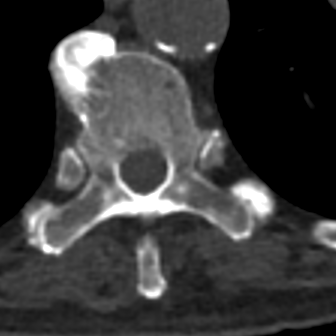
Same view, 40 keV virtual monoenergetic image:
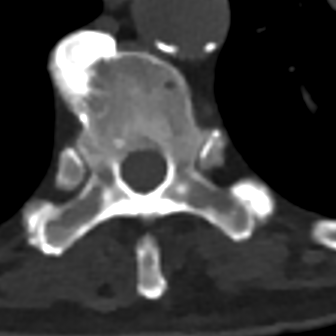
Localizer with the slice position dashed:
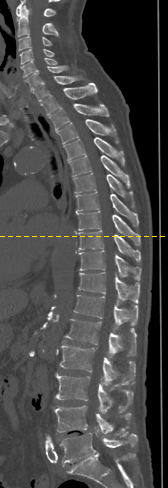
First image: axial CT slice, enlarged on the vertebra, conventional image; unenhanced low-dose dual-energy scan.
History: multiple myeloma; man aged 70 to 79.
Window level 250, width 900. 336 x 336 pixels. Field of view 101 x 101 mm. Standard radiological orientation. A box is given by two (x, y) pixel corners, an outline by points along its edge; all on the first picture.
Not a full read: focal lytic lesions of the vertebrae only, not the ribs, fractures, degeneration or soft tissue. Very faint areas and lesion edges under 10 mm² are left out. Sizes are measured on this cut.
Levels in the slice: T8 and T9.
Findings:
No lytic lesion is recorded on this cut.